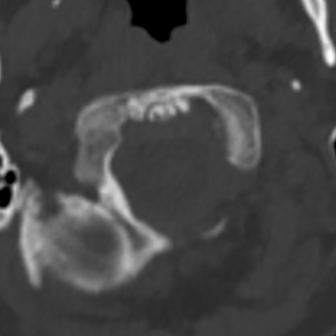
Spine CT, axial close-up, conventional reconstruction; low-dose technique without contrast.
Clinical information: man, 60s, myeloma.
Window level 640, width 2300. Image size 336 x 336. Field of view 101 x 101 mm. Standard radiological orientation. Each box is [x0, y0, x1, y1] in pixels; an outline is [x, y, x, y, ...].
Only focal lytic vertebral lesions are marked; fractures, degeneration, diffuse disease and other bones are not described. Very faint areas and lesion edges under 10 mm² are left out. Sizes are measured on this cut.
Levels in the slice: C1 and C2.
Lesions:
No lytic lesion is recorded on this cut.